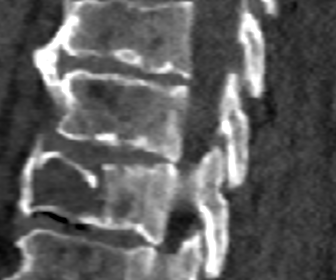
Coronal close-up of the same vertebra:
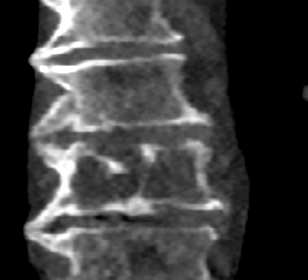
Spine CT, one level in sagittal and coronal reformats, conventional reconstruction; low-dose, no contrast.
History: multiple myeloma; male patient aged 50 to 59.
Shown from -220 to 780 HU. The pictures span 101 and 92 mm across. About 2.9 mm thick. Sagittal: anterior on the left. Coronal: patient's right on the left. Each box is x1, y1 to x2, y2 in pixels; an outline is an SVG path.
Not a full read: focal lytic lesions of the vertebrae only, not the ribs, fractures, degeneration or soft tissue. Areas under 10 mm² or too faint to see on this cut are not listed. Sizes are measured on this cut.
The pictures show the thoracic spine.
The pictures are centered on T9. Also in view: T8, T10 and T11.
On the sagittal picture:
6 by 3 mm focal lytic lesion, at x1=98 y1=28 x2=112 y2=45. Focal lytic lesion, 12 by 6 mm, at x1=89 y1=82 x2=117 y2=112; attenuation near -30 HU. 23 by 15 mm focal lytic lesion, in 2 parts (size of the first), x1=33 y1=159 x2=104 y2=215 and x1=115 y1=200 x2=130 y2=217; attenuation near 0 HU. Focal lytic lesion, 5 by 4 mm, at x1=74 y1=246 x2=91 y2=259.
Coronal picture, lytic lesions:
Focal lytic lesion, 10 by 6 mm, at x1=126 y1=6 x2=150 y2=35; attenuation near 20 HU. 16 by 7 mm focal lytic lesion, at x1=106 y1=65 x2=160 y2=89; attenuation near 0 HU. 9 by 5 mm focal lytic lesion, outline M136 102H142L151 110L144 112L137 122L127 123L123 120L125 114L135 107Z. 39 by 17 mm focal lytic lesion, outline M168 148L185 150L192 157L193 189L202 195L198 201L146 197L142 194L143 182L126 197L105 200L84 197L73 185L80 178V163L88 156L109 178L128 170L115 157L116 152L133 150L148 165L166 161L159 152Z; attenuation near 10 HU. 14 by 11 mm focal lytic lesion, at x1=126 y1=240 x2=166 y2=275; attenuation near -40 HU.
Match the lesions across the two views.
The lesion at x1=98 y1=28 x2=112 y2=45 (sagittal) is the one at x1=126 y1=6 x2=150 y2=35 (coronal): 4 mm front to back, 7 mm side to side, 9 mm tall.
Sagittal x1=89 y1=82 x2=117 y2=112 matches coronal x1=106 y1=65 x2=160 y2=89; AP 8 mm, transverse 16 mm, craniocaudal 9 mm.